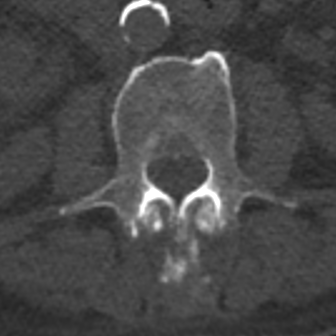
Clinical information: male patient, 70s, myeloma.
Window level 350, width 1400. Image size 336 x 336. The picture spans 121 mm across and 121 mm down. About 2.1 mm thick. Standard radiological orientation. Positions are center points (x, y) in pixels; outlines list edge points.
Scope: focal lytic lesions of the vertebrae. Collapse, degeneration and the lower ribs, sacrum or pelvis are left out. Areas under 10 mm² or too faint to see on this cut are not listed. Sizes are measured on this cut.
Axial CT slice, enlarged on the vertebra, standard (polyenergetic) image; low-dose technique without contrast.
Region: lumbar spine.
Recorded lesions:
No lytic lesion is recorded on this cut.